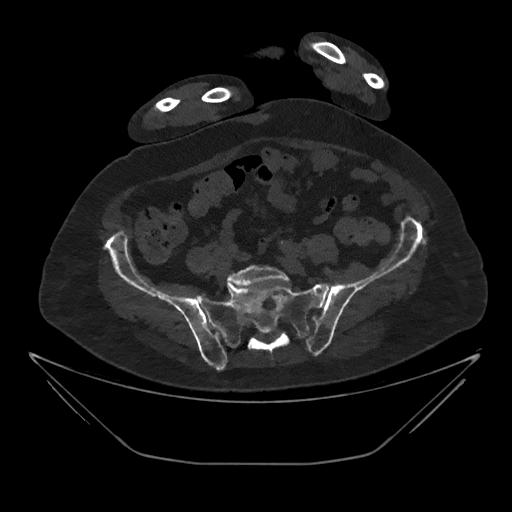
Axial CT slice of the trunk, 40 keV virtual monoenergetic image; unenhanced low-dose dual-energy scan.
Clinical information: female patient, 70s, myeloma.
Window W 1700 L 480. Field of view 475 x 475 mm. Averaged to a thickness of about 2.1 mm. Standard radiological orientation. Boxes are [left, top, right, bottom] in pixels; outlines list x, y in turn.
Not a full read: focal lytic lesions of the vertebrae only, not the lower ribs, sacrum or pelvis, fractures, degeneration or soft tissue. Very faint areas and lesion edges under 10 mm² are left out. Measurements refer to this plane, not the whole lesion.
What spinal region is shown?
Lumbar spine.
The slice passes through L5.
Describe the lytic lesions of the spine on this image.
No lytic lesion was outlined on this cut.